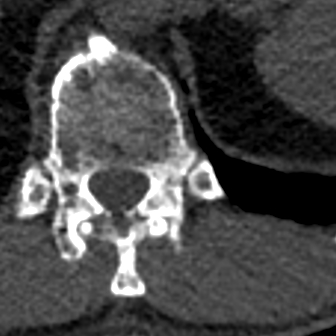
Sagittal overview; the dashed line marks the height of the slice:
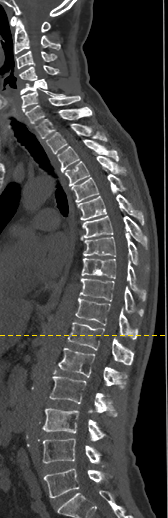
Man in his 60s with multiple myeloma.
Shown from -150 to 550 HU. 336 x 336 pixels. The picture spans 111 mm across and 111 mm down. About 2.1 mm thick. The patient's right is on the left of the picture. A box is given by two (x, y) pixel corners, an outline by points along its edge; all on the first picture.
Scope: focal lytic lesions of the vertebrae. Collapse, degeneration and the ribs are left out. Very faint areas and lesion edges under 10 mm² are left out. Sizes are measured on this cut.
First image: axial CT of the spine, zoomed in, conventional reconstruction; non-contrast, dual-layer spectral CT.
Levels in the slice: T11 and T12.
The vertebra's cross-section is at (44, 36)-(195, 260).
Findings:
12 x 6 mm osteolytic lesion, at (58, 134)-(78, 168). Osteolytic lesion, 7 x 5 mm, at (76, 70)-(90, 91).
Total: two osteolytic lesions. Largest: 12 x 6 mm.